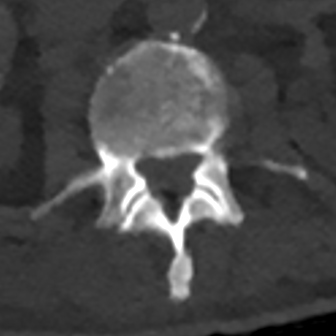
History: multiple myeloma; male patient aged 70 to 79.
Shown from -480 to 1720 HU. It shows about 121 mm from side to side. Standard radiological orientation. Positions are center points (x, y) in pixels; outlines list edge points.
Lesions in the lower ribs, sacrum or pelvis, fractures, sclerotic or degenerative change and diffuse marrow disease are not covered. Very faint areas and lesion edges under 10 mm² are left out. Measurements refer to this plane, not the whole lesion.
Transverse CT image centered on the spine, monoenergetic 40 keV image; unenhanced low-dose dual-energy scan.
Lumbar spine.
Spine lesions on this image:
No lytic lesion was outlined on this cut.